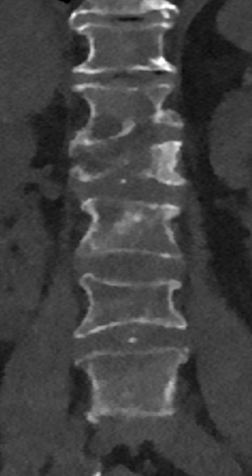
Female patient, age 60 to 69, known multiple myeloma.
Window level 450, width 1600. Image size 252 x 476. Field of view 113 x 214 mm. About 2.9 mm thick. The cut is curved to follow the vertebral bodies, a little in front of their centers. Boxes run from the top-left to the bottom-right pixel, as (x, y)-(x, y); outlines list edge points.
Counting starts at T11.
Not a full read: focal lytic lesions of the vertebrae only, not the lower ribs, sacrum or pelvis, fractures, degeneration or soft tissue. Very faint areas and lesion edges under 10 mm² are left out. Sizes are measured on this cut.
Coronal reconstruction of a spine CT, 40 keV virtual monoenergetic image; unenhanced low-dose dual-energy scan.
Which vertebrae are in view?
Levels shown: T11 to L5.
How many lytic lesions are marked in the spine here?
Two lytic lesions.
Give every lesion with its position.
14 x 10 mm lytic lesion, at (92, 115)-(121, 138).
12 x 11 mm lytic lesion, at (96, 201)-(121, 225).